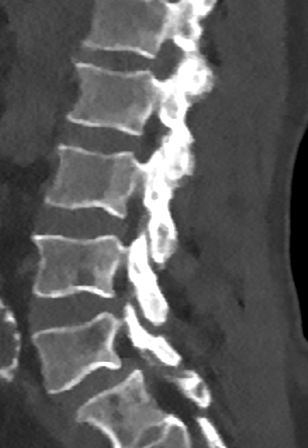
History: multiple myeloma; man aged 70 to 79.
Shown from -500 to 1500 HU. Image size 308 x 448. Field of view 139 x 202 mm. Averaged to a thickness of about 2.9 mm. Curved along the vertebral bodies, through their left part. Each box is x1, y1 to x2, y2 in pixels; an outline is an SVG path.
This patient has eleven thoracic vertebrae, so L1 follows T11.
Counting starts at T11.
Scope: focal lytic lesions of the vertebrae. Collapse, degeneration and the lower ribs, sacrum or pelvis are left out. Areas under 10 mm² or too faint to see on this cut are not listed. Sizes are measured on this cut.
Spine CT, sagittal reformat, virtual monoenergetic reconstruction at 40 keV; unenhanced low-dose dual-energy scan.
The image shows T11 to L5.
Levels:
T11: x1=199 y1=0 x2=215 y2=14; L1: x1=85 y1=0 x2=209 y2=87; L2: x1=67 y1=59 x2=205 y2=175; L3: x1=45 y1=145 x2=174 y2=263; L4: x1=32 y1=233 x2=168 y2=325; L5: x1=32 y1=304 x2=179 y2=393
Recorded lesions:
[{"label": "focal lytic lesion", "size": "8 x 7 mm", "location": "x1=78 y1=270 x2=94 y2=284"},
{"label": "focal lytic lesion", "size": "10 x 8 mm", "location": "x1=86 y1=324 x2=103 y2=345"}]